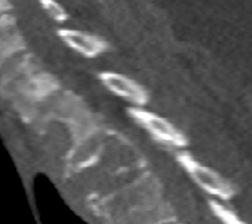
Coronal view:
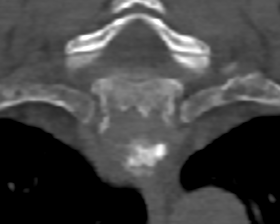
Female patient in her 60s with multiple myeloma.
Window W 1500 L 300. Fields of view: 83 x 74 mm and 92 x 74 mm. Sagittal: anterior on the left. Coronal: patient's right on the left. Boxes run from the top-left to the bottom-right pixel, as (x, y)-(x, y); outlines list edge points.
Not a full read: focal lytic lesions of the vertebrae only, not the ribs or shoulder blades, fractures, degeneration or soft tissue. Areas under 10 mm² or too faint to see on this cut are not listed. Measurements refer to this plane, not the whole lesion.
Two enlarged CT reformats of a vertebra, sagittal then coronal, conventional reconstruction; unenhanced low-dose dual-energy scan.
Region: cervical and thoracic spine.
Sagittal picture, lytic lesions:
12 x 9 mm focal lytic lesion, at (43, 120)-(71, 153). 19 x 13 mm focal lytic lesion, outline (103, 136) (116, 137) (133, 151) (135, 159) (129, 166) (117, 166) (105, 177) (81, 176) (82, 171) (96, 166) (102, 159) (105, 150). Focal lytic lesion, partly shown, at (110, 196)-(136, 223).
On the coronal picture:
Focal lytic lesion, 24 x 15 mm, at (104, 95)-(170, 141).
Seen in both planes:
Sagittal (43, 120)-(71, 153) matches coronal (104, 95)-(170, 141).